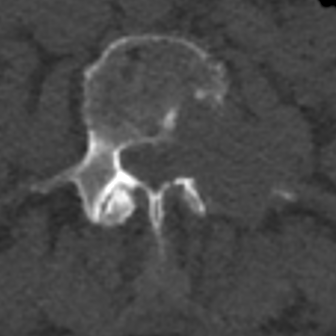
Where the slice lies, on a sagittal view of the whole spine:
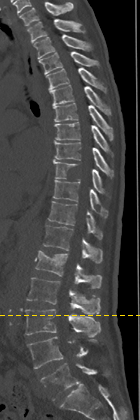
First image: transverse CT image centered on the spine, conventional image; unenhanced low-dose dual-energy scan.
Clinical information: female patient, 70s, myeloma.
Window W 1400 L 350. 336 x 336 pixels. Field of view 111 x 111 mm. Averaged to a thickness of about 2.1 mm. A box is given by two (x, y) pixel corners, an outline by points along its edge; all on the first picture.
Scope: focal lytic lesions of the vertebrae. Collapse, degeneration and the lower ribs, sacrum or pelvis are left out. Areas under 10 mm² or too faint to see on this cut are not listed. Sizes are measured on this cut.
The slice cuts parts of L2 and L3.
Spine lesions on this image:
[{"label": "focal lytic lesion", "size": "5 x 4 mm", "location": "in 2 parts (size of the first), (126, 46)-(139, 61) and (120, 66)-(132, 80)"},
{"label": "focal lytic lesion", "size": "10 x 7 mm", "location": "outline (186, 96) (207, 102) (210, 105) (210, 115) (206, 118) (189, 118) (183, 115) (182, 102)", "density": "mean about 40 HU"}]